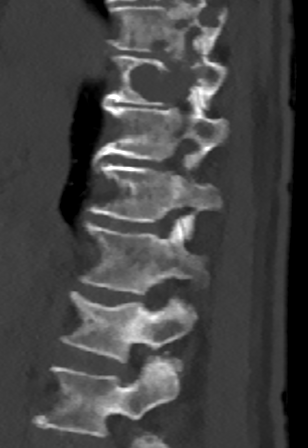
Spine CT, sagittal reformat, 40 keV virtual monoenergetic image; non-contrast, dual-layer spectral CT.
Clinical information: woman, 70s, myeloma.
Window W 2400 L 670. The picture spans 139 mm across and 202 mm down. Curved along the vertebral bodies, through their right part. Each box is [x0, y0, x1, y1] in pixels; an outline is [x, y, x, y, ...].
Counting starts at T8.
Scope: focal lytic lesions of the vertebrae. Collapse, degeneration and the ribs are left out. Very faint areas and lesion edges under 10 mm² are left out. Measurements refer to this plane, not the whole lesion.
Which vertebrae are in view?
The image shows T8 to L3.
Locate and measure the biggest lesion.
Lytic lesion, 29 mm, outline [168, 63, 180, 63, 182, 67, 196, 71, 196, 77, 184, 79, 178, 84, 161, 86, 158, 90, 159, 98, 156, 100, 148, 100, 143, 97, 135, 89, 137, 80, 132, 78, 133, 71, 142, 64, 152, 65, 160, 71, 167, 71, 169, 69].
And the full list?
- Lytic lesion, 8 mm, at [151, 40, 166, 50].
- Lytic lesion, 29 mm, outline [168, 63, 180, 63, 182, 67, 196, 71, 196, 77, 184, 79, 178, 84, 161, 86, 158, 90, 159, 98, 156, 100, 148, 100, 143, 97, 135, 89, 137, 80, 132, 78, 133, 71, 142, 64, 152, 65, 160, 71, 167, 71, 169, 69].